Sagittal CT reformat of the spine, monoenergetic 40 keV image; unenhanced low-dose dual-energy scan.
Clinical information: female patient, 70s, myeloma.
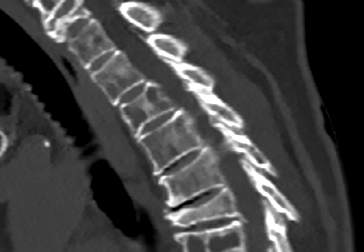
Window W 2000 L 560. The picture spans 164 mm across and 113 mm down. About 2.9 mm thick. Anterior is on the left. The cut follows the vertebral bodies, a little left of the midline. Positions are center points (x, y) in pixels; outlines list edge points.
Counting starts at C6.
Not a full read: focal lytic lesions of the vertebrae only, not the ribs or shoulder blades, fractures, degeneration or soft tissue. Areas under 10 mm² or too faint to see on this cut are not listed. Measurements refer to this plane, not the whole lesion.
Vertebrae in view: C6 to T7.
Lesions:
Partly shown focal lytic lesion, at center (47, 4). Focal lytic lesion, 6 x 4 mm, at center (82, 49). 8 x 4 mm focal lytic lesion, in 2 parts (size of the first), center (121, 79) and center (111, 89). 10 x 8 mm focal lytic lesion, at center (134, 117). Focal lytic lesion, 8 x 4 mm, at center (152, 95). 14 x 7 mm focal lytic lesion, in 2 parts (size of the first), outline (152, 134) (159, 137) (158, 141) (162, 147) (160, 153) (165, 161) (164, 163) (160, 163) (154, 158) (143, 140) and center (173, 150). Focal lytic lesion, 6 x 4 mm, at center (178, 125). Focal lytic lesion, partly shown, at center (212, 242).
In all, eight focal lytic lesions on this image.